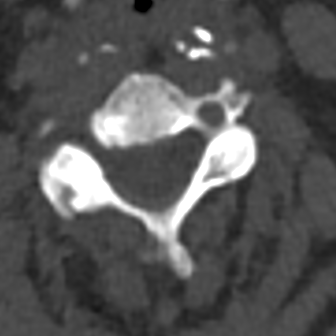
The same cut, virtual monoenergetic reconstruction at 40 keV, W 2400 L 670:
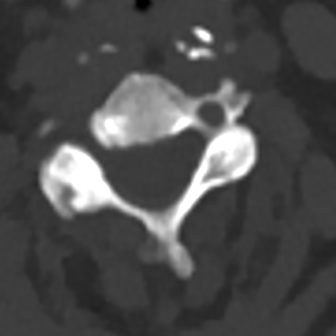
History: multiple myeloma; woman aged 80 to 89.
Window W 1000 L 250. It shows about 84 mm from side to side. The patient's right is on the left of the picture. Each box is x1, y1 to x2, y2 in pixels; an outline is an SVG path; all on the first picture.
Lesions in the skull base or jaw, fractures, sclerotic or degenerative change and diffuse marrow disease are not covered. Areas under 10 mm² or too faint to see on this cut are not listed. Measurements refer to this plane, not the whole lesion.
Top picture: axial CT of the spine, zoomed in, conventional reconstruction; low-dose, no contrast.
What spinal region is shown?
Cervical spine.
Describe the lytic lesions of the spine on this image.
No lytic lesion is recorded on this cut.